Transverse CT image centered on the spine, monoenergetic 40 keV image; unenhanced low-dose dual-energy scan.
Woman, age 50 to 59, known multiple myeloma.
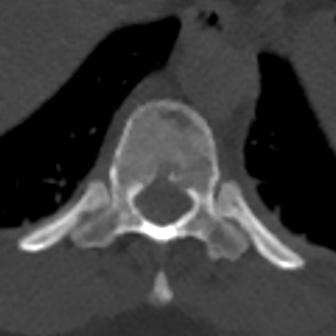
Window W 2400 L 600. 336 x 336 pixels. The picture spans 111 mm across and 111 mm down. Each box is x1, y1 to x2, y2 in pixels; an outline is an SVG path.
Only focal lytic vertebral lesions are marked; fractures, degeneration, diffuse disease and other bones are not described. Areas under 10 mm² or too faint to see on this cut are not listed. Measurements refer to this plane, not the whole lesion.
The slice lies in the thoracic spine.
Findings:
- 11 mm osteolytic lesion, at x1=160 y1=111 x2=189 y2=126.